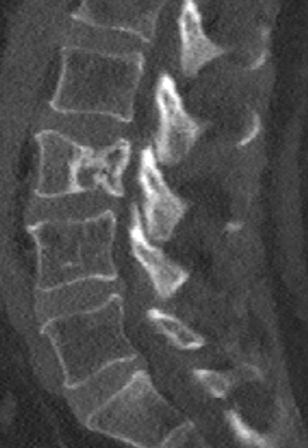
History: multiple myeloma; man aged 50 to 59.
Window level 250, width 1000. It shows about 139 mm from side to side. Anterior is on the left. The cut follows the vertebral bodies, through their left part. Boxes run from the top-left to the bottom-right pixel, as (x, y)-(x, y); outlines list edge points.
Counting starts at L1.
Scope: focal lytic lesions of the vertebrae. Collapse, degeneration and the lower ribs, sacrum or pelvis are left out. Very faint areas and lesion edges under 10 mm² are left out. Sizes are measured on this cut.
Sagittal CT reformat of the spine, monoenergetic 120 keV image; low-dose technique without contrast.
Levels shown: L1 to L5.
Levels:
L1: (72, 0)-(264, 76); L2: (50, 46)-(258, 163); L3: (33, 130)-(184, 239); L4: (26, 203)-(188, 298); L5: (39, 294)-(203, 387)
Spine lesions on this image:
Focal lytic lesion, 9 x 6 mm, in 2 parts (size of the first), (79, 170)-(96, 184) and (109, 150)-(119, 159). Focal lytic lesion, 10 x 7 mm, at (42, 226)-(60, 247).
Total: two focal lytic lesions.